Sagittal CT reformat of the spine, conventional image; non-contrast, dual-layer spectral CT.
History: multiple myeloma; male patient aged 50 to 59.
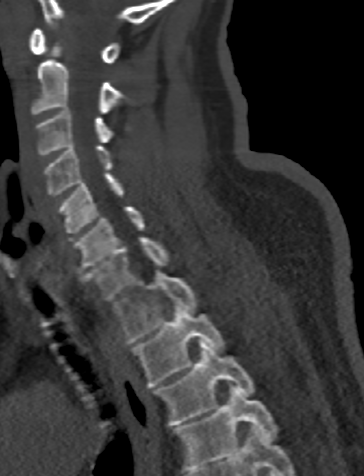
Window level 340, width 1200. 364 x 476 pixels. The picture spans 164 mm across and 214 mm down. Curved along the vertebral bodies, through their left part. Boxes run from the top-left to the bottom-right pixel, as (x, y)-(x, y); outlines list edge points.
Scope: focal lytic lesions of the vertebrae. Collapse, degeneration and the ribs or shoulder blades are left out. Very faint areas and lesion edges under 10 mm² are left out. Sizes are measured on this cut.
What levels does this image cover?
Levels shown: C1 to T5.
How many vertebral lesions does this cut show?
Two focal osteolytic lesions.
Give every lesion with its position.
- Focal osteolytic lesion, 13 mm, at (129, 286)-(156, 302).
- Focal osteolytic lesion, 6 mm, at (160, 360)-(167, 370).